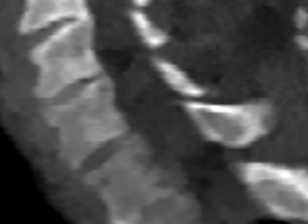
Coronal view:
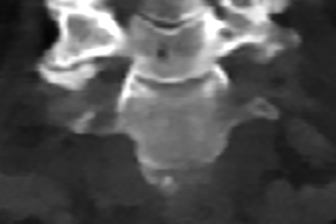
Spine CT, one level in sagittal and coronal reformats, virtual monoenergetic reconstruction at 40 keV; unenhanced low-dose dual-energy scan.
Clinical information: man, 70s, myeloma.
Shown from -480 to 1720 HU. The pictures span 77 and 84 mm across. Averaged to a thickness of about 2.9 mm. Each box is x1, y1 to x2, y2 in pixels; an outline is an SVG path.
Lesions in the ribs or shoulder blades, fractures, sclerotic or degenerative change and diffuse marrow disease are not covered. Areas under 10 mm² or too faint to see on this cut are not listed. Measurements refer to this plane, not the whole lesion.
Region: cervical and thoracic spine.
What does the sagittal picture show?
No lytic lesion is recorded on this cut.
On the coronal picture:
No lytic lesion is recorded on this cut.